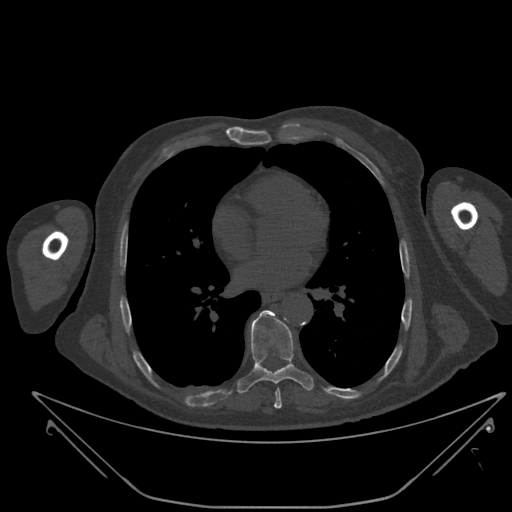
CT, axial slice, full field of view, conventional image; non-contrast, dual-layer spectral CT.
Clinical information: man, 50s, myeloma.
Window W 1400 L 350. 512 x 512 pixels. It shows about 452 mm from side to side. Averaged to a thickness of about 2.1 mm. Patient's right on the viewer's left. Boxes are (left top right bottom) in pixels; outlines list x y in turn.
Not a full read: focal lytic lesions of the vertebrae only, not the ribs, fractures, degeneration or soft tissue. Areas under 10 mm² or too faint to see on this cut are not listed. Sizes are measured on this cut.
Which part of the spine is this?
The slice lies in the thoracic spine.
Levels in the slice: T8 and T9.
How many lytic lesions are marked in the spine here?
One focal osteolytic lesion.
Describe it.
- Focal osteolytic lesion, 16 x 10 mm, at (257 317 274 328).